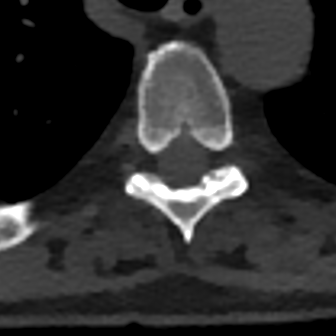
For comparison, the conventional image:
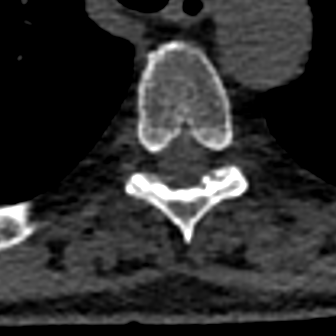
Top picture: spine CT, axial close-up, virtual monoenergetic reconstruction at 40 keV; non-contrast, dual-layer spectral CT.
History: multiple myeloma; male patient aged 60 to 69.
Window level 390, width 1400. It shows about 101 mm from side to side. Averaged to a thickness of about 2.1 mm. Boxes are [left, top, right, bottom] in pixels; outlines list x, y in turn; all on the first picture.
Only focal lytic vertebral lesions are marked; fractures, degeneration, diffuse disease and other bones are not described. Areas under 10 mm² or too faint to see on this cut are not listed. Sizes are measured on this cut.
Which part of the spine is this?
The slice lies in the thoracic spine.
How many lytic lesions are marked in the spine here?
No focal lytic lesion is marked on this image.